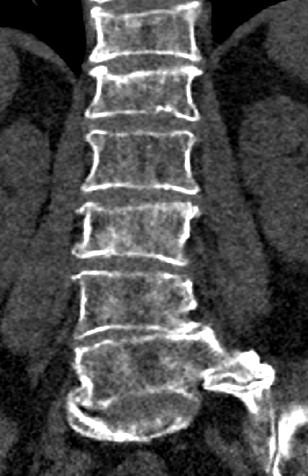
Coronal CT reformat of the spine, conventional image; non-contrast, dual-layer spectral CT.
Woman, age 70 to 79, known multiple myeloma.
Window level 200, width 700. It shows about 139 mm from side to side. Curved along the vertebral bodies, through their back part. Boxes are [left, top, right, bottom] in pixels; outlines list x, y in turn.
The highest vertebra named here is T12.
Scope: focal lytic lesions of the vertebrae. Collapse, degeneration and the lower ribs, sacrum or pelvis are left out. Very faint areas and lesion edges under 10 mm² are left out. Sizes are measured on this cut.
The image shows T12 to L5.
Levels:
T12: [89, 1, 200, 61]
L1: [84, 66, 201, 120]
L2: [82, 130, 198, 193]
L3: [72, 203, 197, 264]
L4: [72, 272, 197, 337]
L5: [72, 327, 273, 407]
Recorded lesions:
[{"label": "lytic lesion", "size": "16 x 5 mm", "location": "[138, 135, 151, 169]", "density": "about 30 HU inside"},
{"label": "lytic lesion", "size": "6 x 4 mm", "location": "[155, 167, 164, 178]"},
{"label": "lytic lesion", "size": "9 x 6 mm", "location": "[91, 215, 104, 231]"},
{"label": "lytic lesion", "size": "10 x 6 mm", "location": "in 2 parts (size of the first), [124, 309, 145, 323] and [133, 278, 143, 293]", "density": "about 30 HU inside"},
{"label": "lytic lesion", "size": "13 x 10 mm", "location": "[135, 346, 158, 371]", "density": "about 0 HU inside"}]